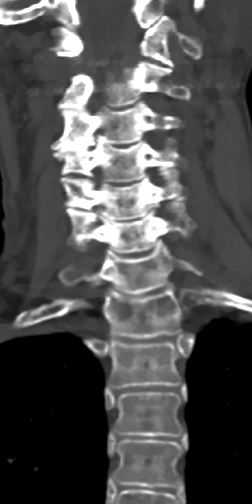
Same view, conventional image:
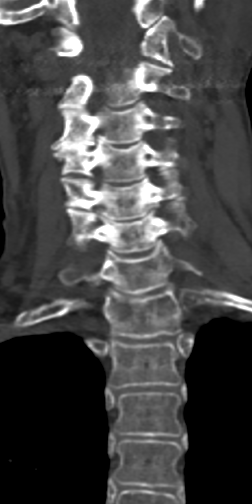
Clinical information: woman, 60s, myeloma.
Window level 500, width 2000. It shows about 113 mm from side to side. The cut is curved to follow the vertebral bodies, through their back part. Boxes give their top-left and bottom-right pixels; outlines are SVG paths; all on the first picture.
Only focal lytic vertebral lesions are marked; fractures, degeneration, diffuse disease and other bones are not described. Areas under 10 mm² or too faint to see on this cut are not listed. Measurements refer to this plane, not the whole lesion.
First image: spine CT, coronal reformat, monoenergetic 40 keV image; low-dose, no contrast.
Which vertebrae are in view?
Levels shown: C1 to T5.
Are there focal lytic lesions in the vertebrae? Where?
7 x 4 mm focal osteolytic lesion, at x1=142 y1=260 x2=156 y2=270.
8 x 7 mm focal osteolytic lesion, at x1=118 y1=303 x2=132 y2=318.
8 x 6 mm focal osteolytic lesion, at x1=157 y1=296 x2=174 y2=311.